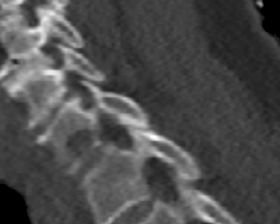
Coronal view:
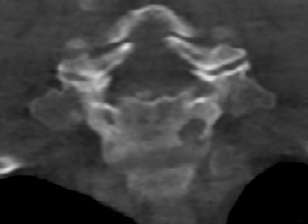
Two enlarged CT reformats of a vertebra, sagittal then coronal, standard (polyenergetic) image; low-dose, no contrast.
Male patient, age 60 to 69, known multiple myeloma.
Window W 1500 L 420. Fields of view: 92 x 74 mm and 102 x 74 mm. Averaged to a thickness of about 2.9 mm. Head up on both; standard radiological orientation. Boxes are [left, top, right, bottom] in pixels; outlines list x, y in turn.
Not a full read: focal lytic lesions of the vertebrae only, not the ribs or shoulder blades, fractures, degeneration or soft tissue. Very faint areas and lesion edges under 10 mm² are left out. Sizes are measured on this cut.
Region: cervical and thoracic spine.
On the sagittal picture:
10 x 8 mm osteolytic lesion, at [67, 128, 92, 157].
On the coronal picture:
Osteolytic lesion, 11 x 9 mm, at [177, 117, 203, 148].
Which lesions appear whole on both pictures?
The lesion at [67, 128, 92, 157] (sagittal) is the one at [177, 117, 203, 148] (coronal).